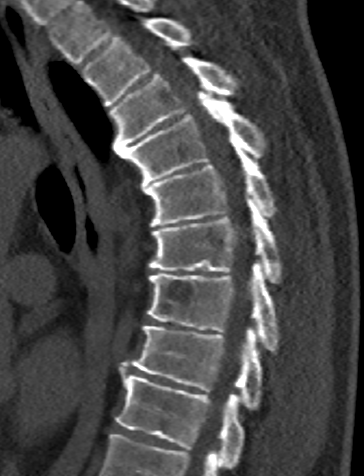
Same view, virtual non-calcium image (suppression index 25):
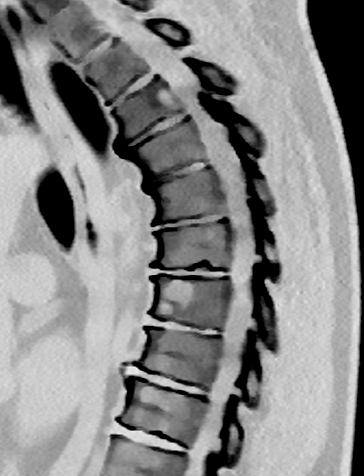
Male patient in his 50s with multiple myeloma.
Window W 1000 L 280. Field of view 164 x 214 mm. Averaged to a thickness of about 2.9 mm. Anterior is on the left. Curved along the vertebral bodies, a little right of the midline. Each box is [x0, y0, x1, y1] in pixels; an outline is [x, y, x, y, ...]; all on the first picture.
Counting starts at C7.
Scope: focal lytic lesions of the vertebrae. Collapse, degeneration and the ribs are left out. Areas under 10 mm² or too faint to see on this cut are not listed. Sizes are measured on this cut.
Top picture: sagittal CT reformat of the spine, conventional reconstruction; low-dose technique without contrast.
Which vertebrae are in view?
The image shows C7 to T10.
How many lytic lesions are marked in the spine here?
Four osteolytic lesions.
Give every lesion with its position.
Osteolytic lesion, 8 mm, at [160, 88, 171, 105].
Osteolytic lesion, 8 mm, at [177, 143, 187, 160].
Osteolytic lesion, 14 mm, seen as 2 separate areas, of which the first was measured, [162, 280, 192, 306] and [160, 303, 170, 314].
Osteolytic lesion, 5 mm, at [160, 420, 168, 431].